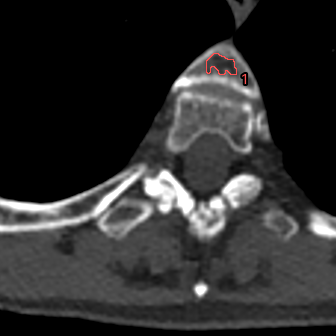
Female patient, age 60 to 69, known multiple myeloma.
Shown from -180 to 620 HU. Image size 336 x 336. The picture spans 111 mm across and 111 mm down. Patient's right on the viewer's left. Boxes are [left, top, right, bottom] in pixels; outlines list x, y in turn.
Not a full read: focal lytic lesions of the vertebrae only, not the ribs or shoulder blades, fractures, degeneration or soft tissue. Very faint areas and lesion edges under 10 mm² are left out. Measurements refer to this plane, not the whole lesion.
Transverse CT image centered on the spine, monoenergetic 80 keV image; unenhanced low-dose dual-energy scan.
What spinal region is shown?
Region: thoracic spine.
Levels in the slice: T2, T3 and T4.
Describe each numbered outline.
1. Focal osteolytic lesion, 10 x 6 mm, at [207, 54, 235, 73].